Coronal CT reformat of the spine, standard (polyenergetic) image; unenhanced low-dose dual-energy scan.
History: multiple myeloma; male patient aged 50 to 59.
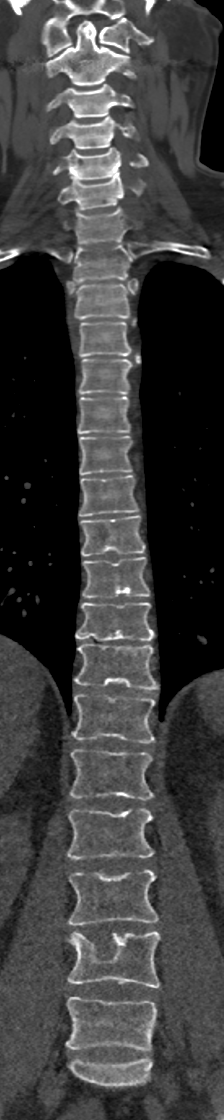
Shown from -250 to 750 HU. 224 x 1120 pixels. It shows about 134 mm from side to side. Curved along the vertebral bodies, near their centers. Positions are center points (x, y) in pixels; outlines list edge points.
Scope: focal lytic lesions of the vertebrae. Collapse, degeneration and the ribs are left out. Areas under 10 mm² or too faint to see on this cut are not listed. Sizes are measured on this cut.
Vertebrae in view: C1 to L5.
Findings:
- Focal lytic lesion, 7 by 5 mm, at center (75, 67).
- Focal lytic lesion, 7 by 3 mm, at center (86, 56).
- Focal lytic lesion, 27 by 10 mm, outline (100, 243) (110, 244) (112, 246) (112, 250) (120, 250) (123, 253) (123, 255) (116, 255) (114, 257) (109, 258) (103, 256) (94, 259) (79, 257) (80, 253) (86, 250) (84, 246).
- Focal lytic lesion, 11 by 9 mm, at center (99, 533).
- Focal lytic lesion, 8 by 4 mm, at center (145, 707).